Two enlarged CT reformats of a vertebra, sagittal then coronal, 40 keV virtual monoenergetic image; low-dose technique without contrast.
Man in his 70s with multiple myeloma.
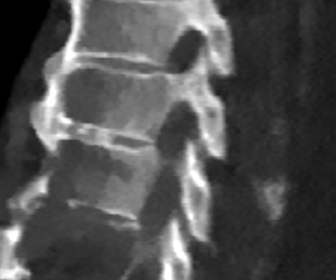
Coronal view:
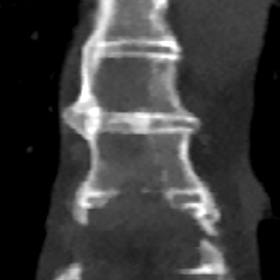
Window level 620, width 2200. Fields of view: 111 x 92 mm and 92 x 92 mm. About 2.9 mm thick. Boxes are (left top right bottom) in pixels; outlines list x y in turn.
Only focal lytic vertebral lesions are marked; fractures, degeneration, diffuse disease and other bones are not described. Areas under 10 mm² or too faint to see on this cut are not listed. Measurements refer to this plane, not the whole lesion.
Region: thoracic spine.
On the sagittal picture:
19 x 12 mm lytic lesion, at (66 69 103 124).
19 x 12 mm lytic lesion, at (48 140 85 197).
Partly shown lytic lesion, outline (35 214 82 218 125 231 133 240 121 279 31 279 27 261 36 255 18 249).
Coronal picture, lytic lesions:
- 21 x 18 mm lytic lesion, outline (106 58 118 61 121 58 142 58 148 62 147 106 117 111 108 109 105 102 99 99 96 94 99 89 96 77).
- 9 x 7 mm lytic lesion, at (118 134 142 157).
- Partly shown lytic lesion, outline (165 207 193 218 204 233 196 248 199 261 175 270 196 279 82 279 89 252 79 231 90 224 89 209).
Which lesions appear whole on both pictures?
The lesion at (66 69 103 124) (sagittal) is the one at (96 58 149 111) (coronal): 12 mm front to back, 18 mm side to side, 18 mm tall.
Sagittal (48 140 85 197) matches coronal (118 134 142 157); AP 12 mm, transverse 8 mm, craniocaudal 19 mm.